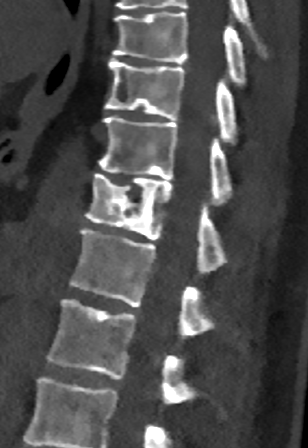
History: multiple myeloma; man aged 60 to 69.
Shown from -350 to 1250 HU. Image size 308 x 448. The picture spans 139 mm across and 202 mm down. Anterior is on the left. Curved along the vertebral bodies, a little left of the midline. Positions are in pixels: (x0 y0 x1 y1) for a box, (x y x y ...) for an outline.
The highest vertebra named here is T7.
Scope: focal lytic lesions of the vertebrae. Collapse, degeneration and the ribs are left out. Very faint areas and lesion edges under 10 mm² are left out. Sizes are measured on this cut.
Sagittal reconstruction of a spine CT, 40 keV virtual monoenergetic image; non-contrast, dual-layer spectral CT.
The image shows T7 to L2.
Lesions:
- 13 x 5 mm lytic lesion, at (117 72 127 101).
- 5 x 3 mm lytic lesion, at (91 412 100 418).